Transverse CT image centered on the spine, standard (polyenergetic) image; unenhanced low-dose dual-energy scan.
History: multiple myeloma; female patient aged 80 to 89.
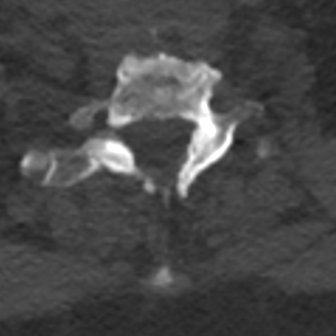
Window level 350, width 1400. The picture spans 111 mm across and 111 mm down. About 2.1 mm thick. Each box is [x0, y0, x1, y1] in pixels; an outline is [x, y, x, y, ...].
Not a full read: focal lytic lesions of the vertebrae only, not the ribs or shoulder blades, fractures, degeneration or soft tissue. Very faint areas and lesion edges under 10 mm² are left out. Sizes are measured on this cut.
Region: cervical and thoracic spine.
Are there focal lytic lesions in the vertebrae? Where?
No focal lytic lesion is marked on this image.